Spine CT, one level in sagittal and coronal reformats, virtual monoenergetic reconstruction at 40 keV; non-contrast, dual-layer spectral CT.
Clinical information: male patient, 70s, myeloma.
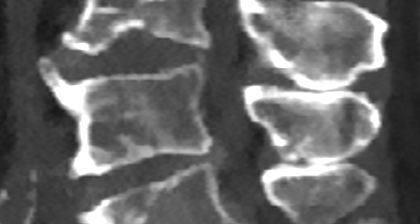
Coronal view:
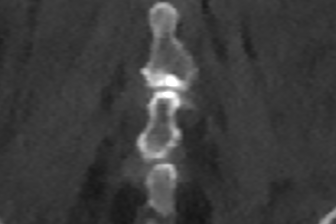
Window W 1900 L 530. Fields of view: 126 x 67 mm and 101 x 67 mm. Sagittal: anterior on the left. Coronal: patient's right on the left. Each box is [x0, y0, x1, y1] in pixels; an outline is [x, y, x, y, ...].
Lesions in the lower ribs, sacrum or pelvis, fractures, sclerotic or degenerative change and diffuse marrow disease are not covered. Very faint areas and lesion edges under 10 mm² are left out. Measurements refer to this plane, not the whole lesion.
Lumbar spine.
The pictures are centered on L4. Also in view: L3 and L5.
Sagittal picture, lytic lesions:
[{"label": "focal lytic lesion", "size": "partly visible", "location": "outline [101, 0, 133, 0, 133, 5, 126, 14, 111, 19, 109, 16, 118, 14, 120, 8, 109, 3, 101, 4]"},
{"label": "focal lytic lesion", "size": "20 x 10 mm", "location": "[92, 120, 156, 152]"},
{"label": "focal lytic lesion", "size": "5 x 4 mm", "location": "[339, 126, 351, 143]"},
{"label": "focal lytic lesion", "size": "4 x 4 mm", "location": "[349, 179, 361, 191]"}]
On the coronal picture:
[{"label": "focal lytic lesion", "size": "6 x 5 mm", "location": "[150, 126, 169, 143]"}]
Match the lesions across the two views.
Sagittal [339, 126, 351, 143] matches coronal [150, 126, 169, 143]; AP 4 mm, transverse 6 mm, craniocaudal 5 mm.